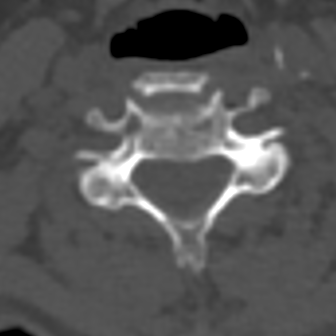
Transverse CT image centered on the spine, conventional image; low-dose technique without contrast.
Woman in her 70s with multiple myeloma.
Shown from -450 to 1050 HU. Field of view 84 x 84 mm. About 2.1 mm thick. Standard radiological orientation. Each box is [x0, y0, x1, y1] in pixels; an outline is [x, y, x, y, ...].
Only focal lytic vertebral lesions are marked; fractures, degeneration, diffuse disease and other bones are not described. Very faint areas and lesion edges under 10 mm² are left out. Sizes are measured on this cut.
Region: cervical spine.
Levels in the slice: C4 and C5.
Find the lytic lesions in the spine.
Lytic lesion, 6 mm, at [120, 116, 141, 134].
In all, one lytic lesion on this image.